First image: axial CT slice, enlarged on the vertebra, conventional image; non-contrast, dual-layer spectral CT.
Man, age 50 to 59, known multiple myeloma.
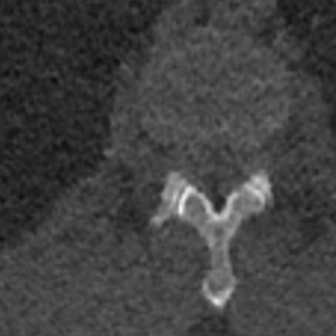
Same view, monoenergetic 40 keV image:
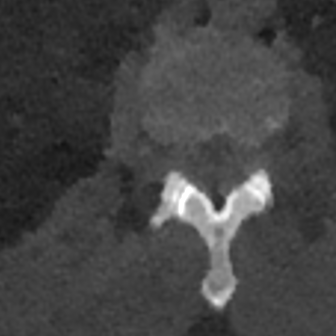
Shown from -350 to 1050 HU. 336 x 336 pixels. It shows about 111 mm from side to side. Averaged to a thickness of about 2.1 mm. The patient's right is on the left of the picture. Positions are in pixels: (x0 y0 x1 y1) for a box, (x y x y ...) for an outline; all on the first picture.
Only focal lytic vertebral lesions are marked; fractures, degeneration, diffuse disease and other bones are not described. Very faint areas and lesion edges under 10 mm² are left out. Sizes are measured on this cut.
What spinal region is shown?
Lumbar spine.
Vertebra: (174 182 264 307).
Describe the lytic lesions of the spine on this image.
No focal lytic lesion is marked on this image.